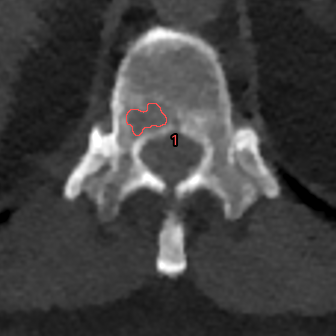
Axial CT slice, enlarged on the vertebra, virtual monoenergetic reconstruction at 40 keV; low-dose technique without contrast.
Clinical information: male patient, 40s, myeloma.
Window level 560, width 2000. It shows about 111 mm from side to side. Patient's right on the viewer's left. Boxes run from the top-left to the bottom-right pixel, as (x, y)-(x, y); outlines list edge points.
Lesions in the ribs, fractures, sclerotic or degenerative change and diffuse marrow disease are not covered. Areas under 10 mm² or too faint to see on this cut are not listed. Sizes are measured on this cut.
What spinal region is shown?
Region: thoracic spine.
Vertebra: (86, 27)-(256, 221).
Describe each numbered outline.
1. Osteolytic lesion, 13 x 8 mm, at (127, 104)-(165, 134).